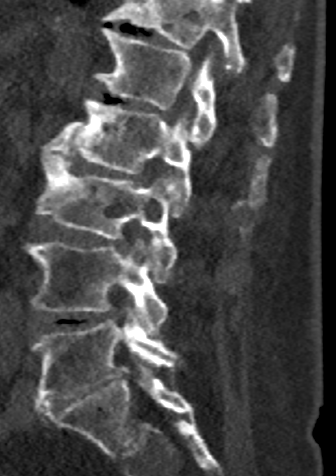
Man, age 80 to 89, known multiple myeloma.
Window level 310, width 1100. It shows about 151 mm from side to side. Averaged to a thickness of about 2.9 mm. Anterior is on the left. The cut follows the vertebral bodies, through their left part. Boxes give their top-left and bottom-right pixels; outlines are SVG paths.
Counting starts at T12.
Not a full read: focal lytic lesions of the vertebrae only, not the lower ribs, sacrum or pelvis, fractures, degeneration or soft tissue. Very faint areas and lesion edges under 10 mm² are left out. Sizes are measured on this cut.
Sagittal reconstruction of a spine CT, conventional image; low-dose, no contrast.
Levels shown: T12 to L5.
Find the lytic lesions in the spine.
7 x 5 mm osteolytic lesion, at x1=183 y1=10 x2=197 y2=22. Osteolytic lesion, 6 x 2 mm, at x1=104 y1=126 x2=116 y2=131. Osteolytic lesion, 12 x 8 mm, at x1=104 y1=197 x2=127 y2=217. Osteolytic lesion, 8 x 7 mm, at x1=146 y1=203 x2=160 y2=219. 24 x 17 mm osteolytic lesion, outline M70 251L78 256L75 262L77 270L84 268L88 257H93V265L91 275L80 284L81 291L77 292L73 299L63 301L57 293V285L51 282L53 276L51 267L64 259Z. 8 x 6 mm osteolytic lesion, at x1=60 y1=349 x2=73 y2=363.
Total: six osteolytic lesions. The largest measures 24 x 17 mm.